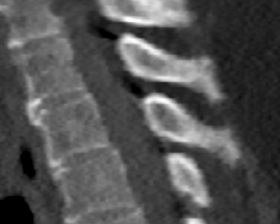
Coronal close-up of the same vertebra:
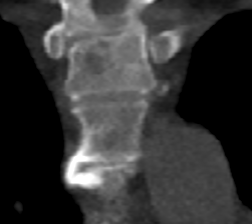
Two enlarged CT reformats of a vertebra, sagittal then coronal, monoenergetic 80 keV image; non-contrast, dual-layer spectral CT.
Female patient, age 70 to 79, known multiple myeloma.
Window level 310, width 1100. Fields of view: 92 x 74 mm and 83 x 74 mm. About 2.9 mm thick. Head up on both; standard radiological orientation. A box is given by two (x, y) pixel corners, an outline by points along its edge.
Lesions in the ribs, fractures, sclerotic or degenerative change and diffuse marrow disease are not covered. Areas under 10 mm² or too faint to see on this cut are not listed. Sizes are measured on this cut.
The pictures show the thoracic spine.
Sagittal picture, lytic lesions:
| Label | Size on this cut | Position |
|---|---|---|
| focal osteolytic lesion | 0.6 x 0.4 cm | (53, 131)-(69, 148) |
| focal osteolytic lesion | 0.8 x 0.4 cm | (75, 104)-(90, 124) |
| focal osteolytic lesion | 0.8 x 0.6 cm | (64, 195)-(84, 215) |
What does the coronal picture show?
| Label | Size on this cut | Position |
|---|---|---|
| focal osteolytic lesion | 0.8 x 0.4 cm | (86, 53)-(99, 73) |
| focal osteolytic lesion | 1.1 x 0.5 cm | (103, 129)-(132, 148) |
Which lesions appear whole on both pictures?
Sagittal (53, 131)-(69, 148) matches coronal (103, 129)-(132, 148); AP 5 mm, transverse 10 mm, craniocaudal 6 mm.